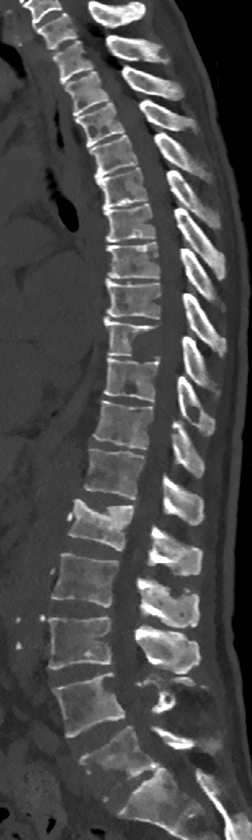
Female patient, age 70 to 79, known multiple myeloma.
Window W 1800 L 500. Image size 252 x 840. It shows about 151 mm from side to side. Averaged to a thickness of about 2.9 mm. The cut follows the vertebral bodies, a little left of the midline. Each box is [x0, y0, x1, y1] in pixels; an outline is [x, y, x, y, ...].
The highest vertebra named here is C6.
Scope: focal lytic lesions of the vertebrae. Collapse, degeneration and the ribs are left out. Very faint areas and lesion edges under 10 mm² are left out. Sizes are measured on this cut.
Sagittal reconstruction of a spine CT, monoenergetic 40 keV image; non-contrast, dual-layer spectral CT.
Levels shown: C6 to L5.
Spine lesions on this image:
6 mm lytic lesion, at [78, 101, 86, 107]. Lytic lesion, 7 mm, in 2 parts (size of the first), [89, 125, 97, 136] and [102, 126, 107, 133]. Lytic lesion, 11 mm, at [105, 159, 120, 169]. 8 mm lytic lesion, at [113, 180, 125, 189]. Lytic lesion, 5 mm, at [131, 264, 137, 270]. Lytic lesion, 11 mm, at [116, 292, 127, 308]. 26 mm lytic lesion, outline [160, 325, 167, 325, 169, 328, 168, 333, 159, 341, 148, 345, 144, 351, 134, 353, 128, 335, 131, 334, 134, 337, 139, 332, 146, 332]. 10 mm lytic lesion, at [120, 381, 136, 393]. 11 mm lytic lesion, at [89, 468, 106, 479]. 5 mm lytic lesion, at [109, 465, 116, 470]. Lytic lesion, 8 mm, at [71, 707, 81, 720]. Lytic lesion, 10 mm, at [102, 677, 112, 691]. Lytic lesion, 23 mm, at [91, 762, 127, 783].
Total: 13 lytic lesions. The largest measures 26 mm.